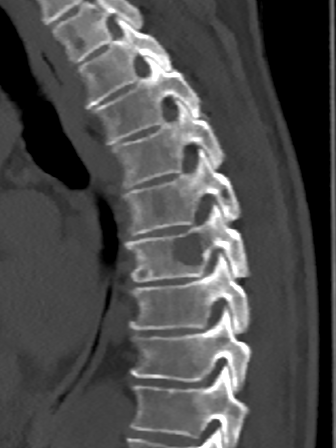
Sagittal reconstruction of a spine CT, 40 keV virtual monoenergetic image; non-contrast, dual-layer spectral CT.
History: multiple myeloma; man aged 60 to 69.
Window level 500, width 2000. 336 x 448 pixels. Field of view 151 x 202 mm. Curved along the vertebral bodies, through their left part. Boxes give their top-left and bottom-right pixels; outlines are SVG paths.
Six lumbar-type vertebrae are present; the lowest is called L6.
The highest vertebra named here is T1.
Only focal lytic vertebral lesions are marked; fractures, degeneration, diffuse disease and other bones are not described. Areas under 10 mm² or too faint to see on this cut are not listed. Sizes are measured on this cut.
Levels shown: T1 to T11.
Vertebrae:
T1: x1=40 y1=0 x2=81 y2=22; T2: x1=53 y1=0 x2=141 y2=61; T3: x1=78 y1=20 x2=170 y2=104; T4: x1=95 y1=59 x2=200 y2=144; T5: x1=112 y1=101 x2=223 y2=187; T6: x1=125 y1=150 x2=238 y2=235; T7: x1=125 y1=206 x2=246 y2=331; T8: x1=130 y1=256 x2=248 y2=329; T9: x1=131 y1=311 x2=250 y2=388; T10: x1=131 y1=367 x2=246 y2=447; T11: x1=129 y1=431 x2=221 y2=447
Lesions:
7 x 4 mm focal lytic lesion, at x1=72 y1=37 x2=84 y2=49. Focal lytic lesion, 13 x 7 mm, at x1=151 y1=190 x2=166 y2=216. Focal lytic lesion, 16 x 14 mm, at x1=172 y1=234 x2=202 y2=264.
Total: three focal lytic lesions. The largest measures 16 x 14 mm.